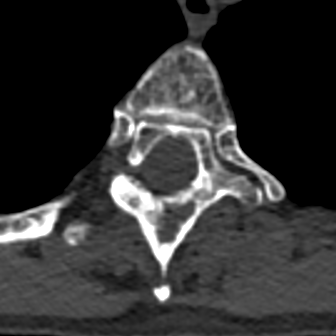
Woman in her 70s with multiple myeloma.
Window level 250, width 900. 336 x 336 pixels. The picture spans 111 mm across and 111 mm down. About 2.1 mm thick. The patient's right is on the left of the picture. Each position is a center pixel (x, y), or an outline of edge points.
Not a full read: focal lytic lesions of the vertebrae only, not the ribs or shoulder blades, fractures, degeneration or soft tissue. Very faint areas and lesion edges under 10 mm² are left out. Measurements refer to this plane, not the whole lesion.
Transverse CT image centered on the spine, conventional image; unenhanced low-dose dual-energy scan.
Thoracic spine.
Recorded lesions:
| Finding | Size | Location |
|---|---|---|
| osteolytic lesion | 0.8 x 0.5 cm | center (183, 65) |
| osteolytic lesion | 0.8 x 0.6 cm | center (206, 91) |
| osteolytic lesion | 1.6 x 0.8 cm | center (176, 221) |